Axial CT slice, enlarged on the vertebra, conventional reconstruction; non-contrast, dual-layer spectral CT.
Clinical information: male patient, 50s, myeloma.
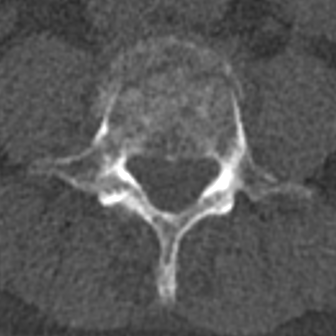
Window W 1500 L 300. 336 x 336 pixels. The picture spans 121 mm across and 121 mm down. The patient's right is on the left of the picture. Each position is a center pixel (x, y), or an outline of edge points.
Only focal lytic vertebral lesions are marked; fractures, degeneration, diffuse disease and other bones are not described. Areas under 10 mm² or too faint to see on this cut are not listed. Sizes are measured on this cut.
Lumbar spine.
The slice passes through L4.
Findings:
29 x 15 mm osteolytic lesion, seen as 2 separate areas, of which the first was measured, outline (174, 45) (193, 50) (200, 57) (200, 63) (204, 64) (206, 69) (209, 67) (215, 69) (215, 76) (194, 83) (190, 80) (190, 71) (186, 65) (178, 67) (168, 65) (165, 72) (155, 73) (149, 79) (148, 87) (142, 91) (140, 81) (137, 86) (137, 71) (142, 65) (137, 61) (137, 54) (145, 55) (146, 66) (149, 67) (155, 54) (156, 61) (160, 63) (165, 58) (165, 49) and center (120, 117). Osteolytic lesion, 13 x 10 mm, at center (161, 145).
Summary: two osteolytic lesions. The largest measures 29 x 15 mm.